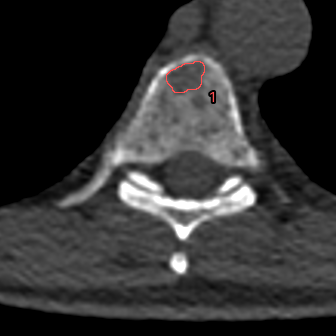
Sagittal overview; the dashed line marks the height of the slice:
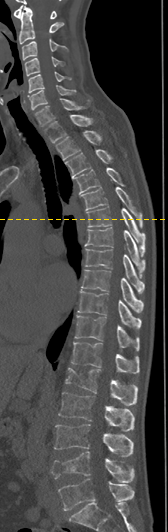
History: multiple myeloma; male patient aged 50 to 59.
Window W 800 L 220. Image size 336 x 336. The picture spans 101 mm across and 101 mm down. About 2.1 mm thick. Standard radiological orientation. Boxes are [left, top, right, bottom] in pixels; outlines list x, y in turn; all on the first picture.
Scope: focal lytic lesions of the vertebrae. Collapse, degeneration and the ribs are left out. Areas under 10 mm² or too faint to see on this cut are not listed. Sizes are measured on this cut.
First image: axial CT of the spine, zoomed in, standard (polyenergetic) image; low-dose, no contrast.
Levels in the slice: T6 and T7.
Vertebra: [118, 55, 255, 239].
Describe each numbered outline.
1. 12 by 8 mm focal lytic lesion, at [167, 62, 203, 91].